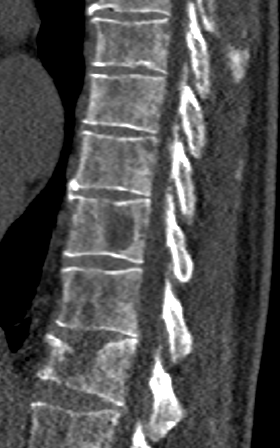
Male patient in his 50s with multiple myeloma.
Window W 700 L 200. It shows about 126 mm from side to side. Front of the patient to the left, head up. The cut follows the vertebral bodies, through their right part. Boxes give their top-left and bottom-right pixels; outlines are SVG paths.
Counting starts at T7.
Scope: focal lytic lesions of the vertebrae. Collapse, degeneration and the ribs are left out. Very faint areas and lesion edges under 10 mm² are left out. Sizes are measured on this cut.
Sagittal reconstruction of a spine CT, conventional image; low-dose, no contrast.
Levels shown: T7 to L2.
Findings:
6 mm focal osteolytic lesion, at x1=118 y1=44 x2=125 y2=57. Focal osteolytic lesion, 8 mm, at x1=110 y1=80 x2=119 y2=96. 5 mm focal osteolytic lesion, at x1=145 y1=140 x2=153 y2=150. Focal osteolytic lesion, 22 mm, at x1=106 y1=205 x2=133 y2=252; attenuation near 40 HU. Focal osteolytic lesion, 8 mm, at x1=83 y1=303 x2=93 y2=320. 18 mm focal osteolytic lesion, at x1=60 y1=352 x2=94 y2=376; attenuation near 50 HU. 7 mm focal osteolytic lesion, at x1=56 y1=428 x2=67 y2=442.
Total: seven focal osteolytic lesions. The largest measures 22 mm.